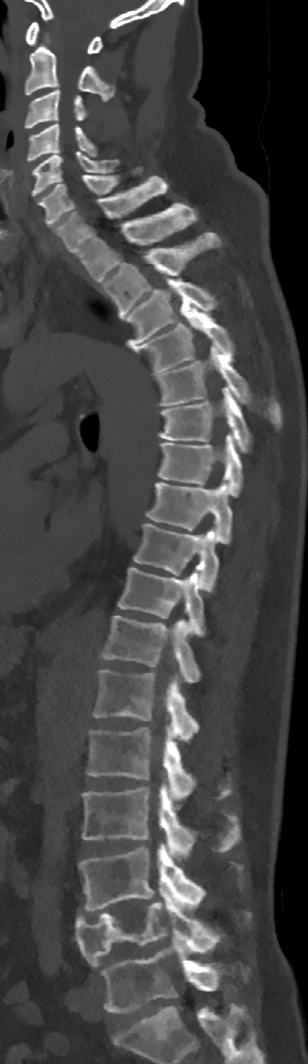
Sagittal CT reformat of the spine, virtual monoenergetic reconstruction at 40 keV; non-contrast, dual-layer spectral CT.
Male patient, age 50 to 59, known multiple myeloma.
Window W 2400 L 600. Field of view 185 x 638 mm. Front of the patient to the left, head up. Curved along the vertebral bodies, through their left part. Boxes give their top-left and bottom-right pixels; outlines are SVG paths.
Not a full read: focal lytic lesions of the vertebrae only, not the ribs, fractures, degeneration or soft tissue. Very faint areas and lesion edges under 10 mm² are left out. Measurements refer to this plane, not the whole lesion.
Vertebrae in view: C1 to L5.
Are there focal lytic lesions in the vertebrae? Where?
[{"label": "focal osteolytic lesion", "size": "0.6 x 0.4 cm", "location": "x1=41 y1=164 x2=49 y2=171"},
{"label": "focal osteolytic lesion", "size": "0.5 x 0.3 cm", "location": "x1=124 y1=292 x2=129 y2=298"},
{"label": "focal osteolytic lesion", "size": "1.4 x 0.8 cm", "location": "x1=86 y1=812 x2=100 y2=835"},
{"label": "focal osteolytic lesion", "size": "1.2 x 0.5 cm", "location": "x1=176 y1=919 x2=190 y2=935"},
{"label": "focal osteolytic lesion", "size": "1.0 x 0.6 cm", "location": "x1=135 y1=970 x2=150 y2=980"}]